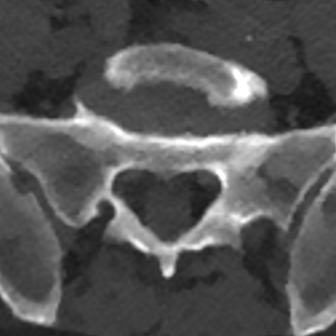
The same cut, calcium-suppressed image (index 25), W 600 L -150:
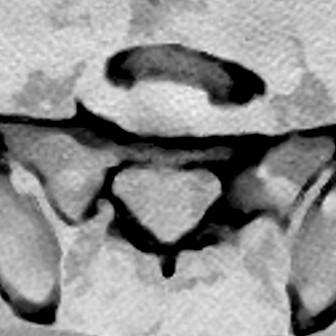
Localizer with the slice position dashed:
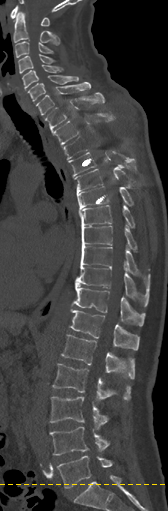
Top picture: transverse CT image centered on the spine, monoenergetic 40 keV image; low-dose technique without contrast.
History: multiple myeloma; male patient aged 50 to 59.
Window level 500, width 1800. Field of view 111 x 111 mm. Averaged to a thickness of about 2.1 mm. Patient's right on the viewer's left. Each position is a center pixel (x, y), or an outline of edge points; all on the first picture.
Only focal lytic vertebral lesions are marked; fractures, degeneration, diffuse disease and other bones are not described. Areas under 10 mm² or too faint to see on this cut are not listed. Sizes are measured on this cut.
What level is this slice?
This is L5.
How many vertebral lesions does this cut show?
No focal lytic lesion is marked on this image.